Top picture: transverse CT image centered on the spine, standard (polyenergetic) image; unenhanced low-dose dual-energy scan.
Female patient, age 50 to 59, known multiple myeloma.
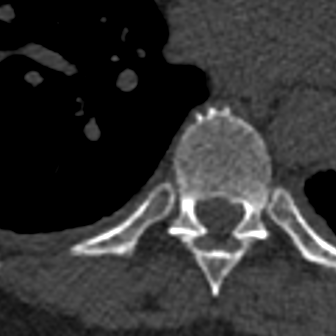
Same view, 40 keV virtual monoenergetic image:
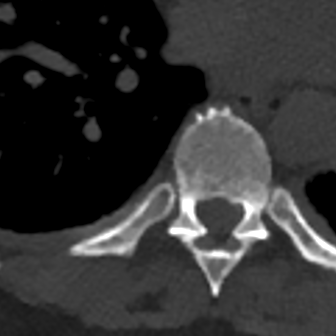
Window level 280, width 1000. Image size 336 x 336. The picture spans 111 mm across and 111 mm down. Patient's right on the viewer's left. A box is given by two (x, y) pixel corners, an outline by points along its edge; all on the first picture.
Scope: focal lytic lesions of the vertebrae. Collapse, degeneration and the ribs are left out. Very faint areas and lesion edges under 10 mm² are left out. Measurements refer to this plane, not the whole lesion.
Thoracic spine.
The slice cuts parts of T8 and T9.
T9 lies at (168, 108)-(270, 240).
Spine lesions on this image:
No lytic lesion was outlined on this cut.